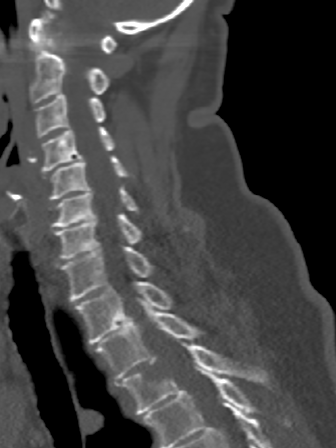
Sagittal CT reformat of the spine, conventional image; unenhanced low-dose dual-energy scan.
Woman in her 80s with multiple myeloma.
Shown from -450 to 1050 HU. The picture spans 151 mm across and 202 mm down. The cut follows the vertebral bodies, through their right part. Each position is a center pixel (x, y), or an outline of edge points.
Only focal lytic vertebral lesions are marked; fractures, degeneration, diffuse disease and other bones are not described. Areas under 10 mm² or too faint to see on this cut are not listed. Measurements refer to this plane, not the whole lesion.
Levels shown: C1 to T6.
Spine lesions on this image:
14 mm focal osteolytic lesion, in 2 parts (size of the first), center (150, 371) and center (149, 394).